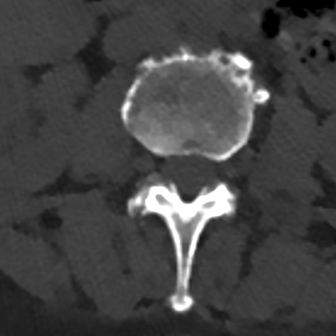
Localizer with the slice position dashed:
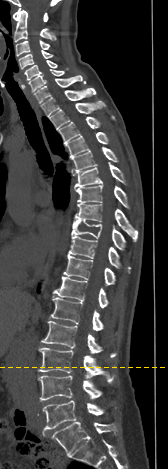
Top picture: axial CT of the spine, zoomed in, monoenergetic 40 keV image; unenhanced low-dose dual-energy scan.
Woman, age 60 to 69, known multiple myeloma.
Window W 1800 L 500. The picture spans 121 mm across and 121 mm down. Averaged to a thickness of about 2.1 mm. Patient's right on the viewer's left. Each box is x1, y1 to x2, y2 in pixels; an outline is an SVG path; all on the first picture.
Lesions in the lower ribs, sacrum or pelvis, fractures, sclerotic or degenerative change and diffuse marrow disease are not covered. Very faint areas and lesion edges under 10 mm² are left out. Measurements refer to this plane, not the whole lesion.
Level: L3.
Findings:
No lytic lesion was outlined on this cut.